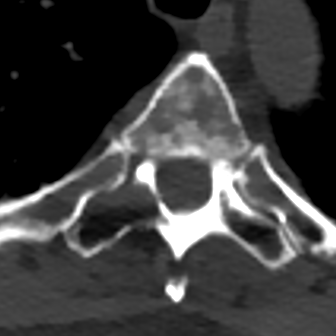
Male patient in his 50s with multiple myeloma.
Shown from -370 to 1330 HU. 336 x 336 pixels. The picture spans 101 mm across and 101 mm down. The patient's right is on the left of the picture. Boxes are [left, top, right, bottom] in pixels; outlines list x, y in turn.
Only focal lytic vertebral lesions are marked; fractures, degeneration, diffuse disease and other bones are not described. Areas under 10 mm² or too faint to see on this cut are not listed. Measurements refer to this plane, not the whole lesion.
Axial CT slice, enlarged on the vertebra, 40 keV virtual monoenergetic image; low-dose, no contrast.
Thoracic spine.
Levels in the slice: T3 and T4.
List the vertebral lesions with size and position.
[{"label": "focal osteolytic lesion", "size": "30 x 22 mm", "location": "outline [189, 67, 198, 67, 202, 71, 199, 86, 208, 95, 221, 90, 228, 119, 237, 128, 234, 141, 230, 142, 227, 136, 209, 136, 201, 132, 195, 117, 176, 120, 170, 132, 137, 131, 160, 99, 176, 96, 179, 111, 189, 111, 193, 107, 194, 100, 188, 94, 184, 76]"}]